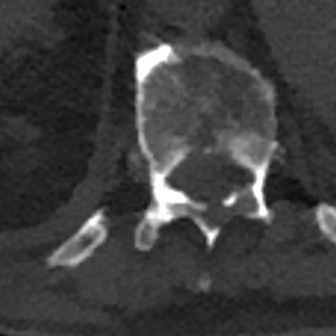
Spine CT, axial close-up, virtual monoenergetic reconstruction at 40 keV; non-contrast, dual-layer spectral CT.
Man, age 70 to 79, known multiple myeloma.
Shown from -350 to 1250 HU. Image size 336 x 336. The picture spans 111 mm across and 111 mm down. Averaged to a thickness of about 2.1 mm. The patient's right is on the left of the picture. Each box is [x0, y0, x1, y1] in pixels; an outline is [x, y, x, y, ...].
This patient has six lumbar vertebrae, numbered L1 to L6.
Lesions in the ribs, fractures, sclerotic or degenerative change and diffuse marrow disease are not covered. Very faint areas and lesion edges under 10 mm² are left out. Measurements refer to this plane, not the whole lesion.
Thoracic spine.
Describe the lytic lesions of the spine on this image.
Focal lytic lesion, 11 x 5 mm, at [198, 115, 214, 146]. Focal lytic lesion, 16 x 11 mm, outline [235, 70, 247, 74, 253, 81, 239, 97, 241, 115, 237, 119, 233, 118, 233, 113, 221, 103, 216, 93, 216, 89, 221, 86, 220, 79].
Total: two focal lytic lesions. The largest measures 16 x 11 mm.